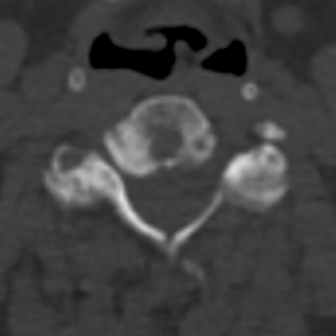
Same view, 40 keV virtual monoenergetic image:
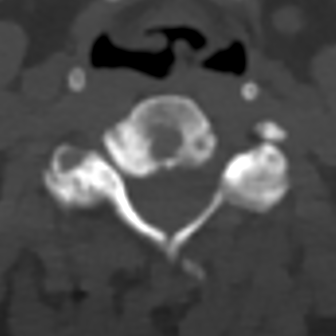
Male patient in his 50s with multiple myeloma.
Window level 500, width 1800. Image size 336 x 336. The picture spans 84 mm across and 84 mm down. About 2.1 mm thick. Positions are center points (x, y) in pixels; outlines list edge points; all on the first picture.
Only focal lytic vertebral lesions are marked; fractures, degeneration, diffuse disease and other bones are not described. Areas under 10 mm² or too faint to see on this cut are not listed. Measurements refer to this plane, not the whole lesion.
First image: axial CT slice, enlarged on the vertebra, conventional reconstruction; non-contrast, dual-layer spectral CT.
The slice lies in the cervical spine.
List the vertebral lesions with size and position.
[{"label": "osteolytic lesion", "size": "9 x 8 mm", "location": "center (166, 142)"}]